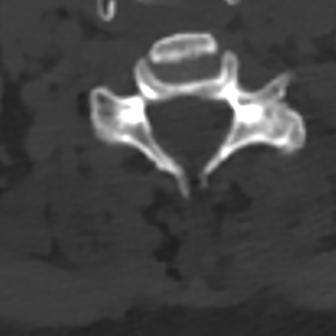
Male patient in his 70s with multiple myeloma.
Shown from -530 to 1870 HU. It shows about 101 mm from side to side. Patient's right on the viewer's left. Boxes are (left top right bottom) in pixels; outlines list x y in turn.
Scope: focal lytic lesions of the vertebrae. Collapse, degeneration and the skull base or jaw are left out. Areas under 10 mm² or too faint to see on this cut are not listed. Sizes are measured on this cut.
Spine CT, axial close-up, virtual monoenergetic reconstruction at 40 keV; low-dose technique without contrast.
Cervical spine.
The vertebra's cross-section is at (91 54 305 194).
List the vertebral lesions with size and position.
No focal lytic lesion is marked on this image.